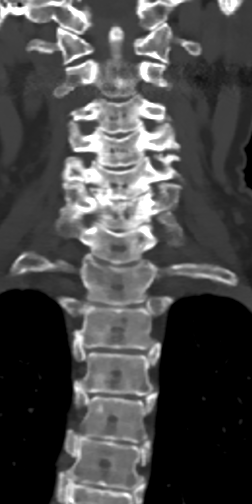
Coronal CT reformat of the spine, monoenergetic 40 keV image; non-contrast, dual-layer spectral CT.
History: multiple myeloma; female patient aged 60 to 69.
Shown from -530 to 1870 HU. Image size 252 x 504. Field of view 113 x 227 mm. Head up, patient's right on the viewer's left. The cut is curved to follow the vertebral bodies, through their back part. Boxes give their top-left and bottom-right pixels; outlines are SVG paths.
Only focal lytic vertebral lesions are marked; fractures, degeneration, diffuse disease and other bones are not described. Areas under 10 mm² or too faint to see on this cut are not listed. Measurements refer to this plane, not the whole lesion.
Levels shown: C1 to T6.
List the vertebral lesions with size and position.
No lytic lesion is recorded on this cut.